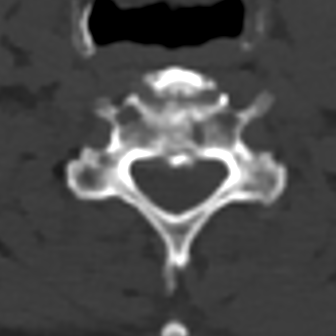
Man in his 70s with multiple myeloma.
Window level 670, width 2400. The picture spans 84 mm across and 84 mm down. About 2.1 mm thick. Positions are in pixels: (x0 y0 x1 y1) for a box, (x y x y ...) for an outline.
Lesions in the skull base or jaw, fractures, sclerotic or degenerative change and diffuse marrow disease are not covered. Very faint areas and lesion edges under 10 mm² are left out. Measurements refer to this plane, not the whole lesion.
Axial CT of the spine, zoomed in, 40 keV virtual monoenergetic image; low-dose, no contrast.
The slice lies in the cervical spine.
The vertebra's cross-section is at (68 95 286 268).
Recorded lesions:
Focal osteolytic lesion, 5 by 4 mm, at (119 107 137 124).
Focal osteolytic lesion, 5 by 3 mm, seen as 2 separate areas, of which the first was measured, (217 113 235 128) and (193 125 204 142).